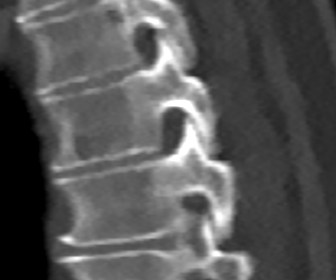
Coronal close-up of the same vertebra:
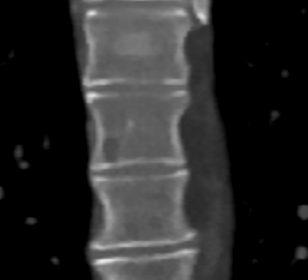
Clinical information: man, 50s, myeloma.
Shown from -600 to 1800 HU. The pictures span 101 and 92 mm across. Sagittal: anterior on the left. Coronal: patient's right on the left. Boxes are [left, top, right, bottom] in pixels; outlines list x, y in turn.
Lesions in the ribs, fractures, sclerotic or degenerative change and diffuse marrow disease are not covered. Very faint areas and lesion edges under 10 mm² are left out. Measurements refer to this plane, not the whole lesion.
Sagittal and coronal CT close-ups of one vertebra, virtual monoenergetic reconstruction at 40 keV; low-dose technique without contrast.
The pictures show the thoracic spine.
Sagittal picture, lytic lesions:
Lytic lesion, 4 mm, at [108, 10, 120, 21]. Lytic lesion, 7 mm, at [75, 135, 93, 159].
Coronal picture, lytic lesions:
7 mm lytic lesion, at [102, 138, 118, 161].
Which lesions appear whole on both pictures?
The lesion at [75, 135, 93, 159] (sagittal) is the one at [102, 138, 118, 161] (coronal): 6 mm front to back, 5 mm side to side, 7 mm tall.